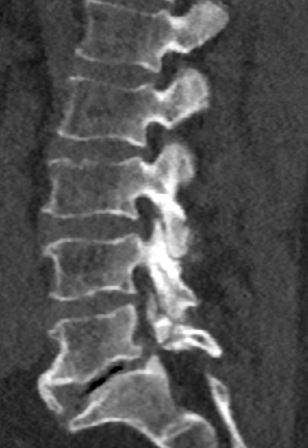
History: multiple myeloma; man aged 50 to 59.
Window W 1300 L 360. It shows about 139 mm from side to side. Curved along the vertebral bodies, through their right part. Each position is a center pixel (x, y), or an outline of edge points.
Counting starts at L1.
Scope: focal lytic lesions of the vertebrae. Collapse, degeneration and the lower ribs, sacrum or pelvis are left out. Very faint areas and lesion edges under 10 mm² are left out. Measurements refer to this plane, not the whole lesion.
Spine CT, sagittal reformat, conventional reconstruction; non-contrast, dual-layer spectral CT.
Levels shown: L1 to L5.
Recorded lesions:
[{"label": "focal lytic lesion", "size": "0.8 x 0.3 cm", "location": "center (74, 124)"},
{"label": "focal lytic lesion", "size": "2.2 x 1.4 cm", "location": "outline (101, 163) (115, 168) (117, 174) (115, 187) (107, 185) (106, 192) (97, 194) (84, 189) (79, 181) (73, 180) (71, 170) (93, 168)"},
{"label": "focal lytic lesion", "size": "2.0 x 1.0 cm", "location": "outline (64, 253) (68, 253) (73, 258) (78, 254) (84, 257) (87, 254) (93, 253) (95, 260) (102, 260) (103, 266) (99, 269) (92, 270) (80, 269) (76, 273) (68, 274) (62, 271) (60, 265) (60, 260) (64, 258)"}]